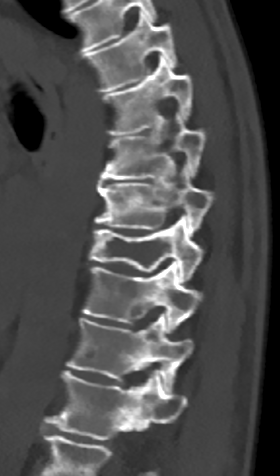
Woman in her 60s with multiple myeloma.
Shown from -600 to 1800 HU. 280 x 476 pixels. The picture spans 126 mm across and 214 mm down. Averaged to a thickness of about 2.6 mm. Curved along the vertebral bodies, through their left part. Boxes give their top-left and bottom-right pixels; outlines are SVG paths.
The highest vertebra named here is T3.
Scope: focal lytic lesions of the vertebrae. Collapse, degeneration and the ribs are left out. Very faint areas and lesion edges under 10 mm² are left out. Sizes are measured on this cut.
Sagittal reconstruction of a spine CT, virtual monoenergetic reconstruction at 40 keV; low-dose, no contrast.
Vertebrae in view: T3 to L1.
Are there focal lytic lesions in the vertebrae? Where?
28 by 12 mm focal osteolytic lesion, at x1=106 y1=238 x2=167 y2=265. 6 by 3 mm focal osteolytic lesion, at x1=120 y1=282 x2=130 y2=291. 6 by 4 mm focal osteolytic lesion, at x1=131 y1=306 x2=141 y2=315.
Summary: three focal osteolytic lesions. Largest: 28 by 12 mm.